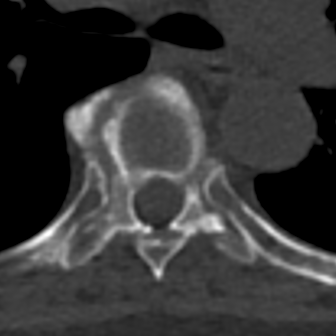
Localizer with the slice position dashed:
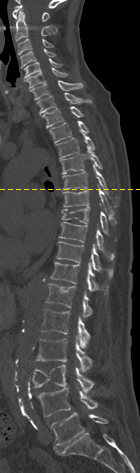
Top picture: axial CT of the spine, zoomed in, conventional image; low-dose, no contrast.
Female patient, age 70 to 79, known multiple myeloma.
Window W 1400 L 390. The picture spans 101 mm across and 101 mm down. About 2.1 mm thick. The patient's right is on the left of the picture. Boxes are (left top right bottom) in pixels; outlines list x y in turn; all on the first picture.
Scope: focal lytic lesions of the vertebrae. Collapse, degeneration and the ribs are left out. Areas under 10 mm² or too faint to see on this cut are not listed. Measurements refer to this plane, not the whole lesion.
The slice cuts parts of T6 and T7.
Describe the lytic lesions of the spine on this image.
No lytic lesion was outlined on this cut.